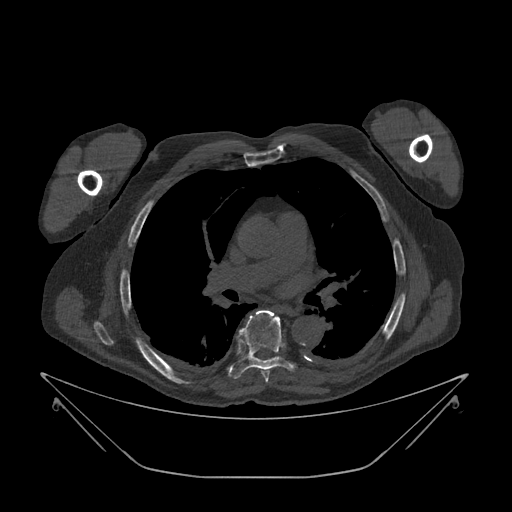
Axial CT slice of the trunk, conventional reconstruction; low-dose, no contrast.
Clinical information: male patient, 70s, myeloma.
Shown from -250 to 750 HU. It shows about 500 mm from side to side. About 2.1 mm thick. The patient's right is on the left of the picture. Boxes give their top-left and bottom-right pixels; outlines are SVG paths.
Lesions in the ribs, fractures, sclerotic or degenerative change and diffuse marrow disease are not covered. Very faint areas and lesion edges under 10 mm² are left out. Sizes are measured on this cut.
Region: thoracic spine.
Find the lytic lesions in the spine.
No lytic lesion was outlined on this cut.